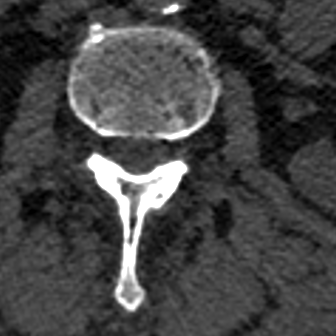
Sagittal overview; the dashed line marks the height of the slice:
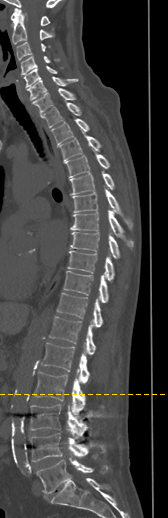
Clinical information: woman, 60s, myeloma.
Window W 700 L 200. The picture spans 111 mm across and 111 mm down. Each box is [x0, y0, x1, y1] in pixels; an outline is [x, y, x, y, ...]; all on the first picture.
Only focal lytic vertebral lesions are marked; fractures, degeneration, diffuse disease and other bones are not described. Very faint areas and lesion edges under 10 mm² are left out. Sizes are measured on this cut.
First image: transverse CT image centered on the spine, conventional image; low-dose technique without contrast.
Level: L2.
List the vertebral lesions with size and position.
Focal lytic lesion, 6 by 5 mm, at [178, 102, 194, 121].
Focal lytic lesion, 5 by 4 mm, at [185, 59, 199, 70].